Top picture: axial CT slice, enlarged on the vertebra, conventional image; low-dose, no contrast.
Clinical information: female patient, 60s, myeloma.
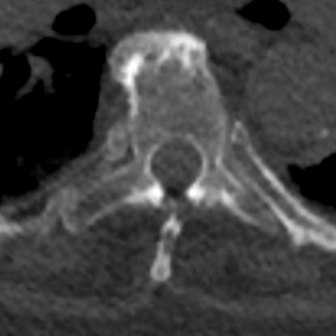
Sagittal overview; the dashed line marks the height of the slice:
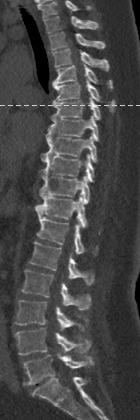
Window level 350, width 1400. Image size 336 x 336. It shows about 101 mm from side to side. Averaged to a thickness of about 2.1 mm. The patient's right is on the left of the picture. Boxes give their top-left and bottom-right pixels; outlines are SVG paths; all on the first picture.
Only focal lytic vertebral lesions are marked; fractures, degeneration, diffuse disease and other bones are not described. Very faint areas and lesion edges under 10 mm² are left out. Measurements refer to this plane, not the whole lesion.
The slice cuts parts of T5 and T6.
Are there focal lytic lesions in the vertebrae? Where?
No lytic lesion was outlined on this cut.